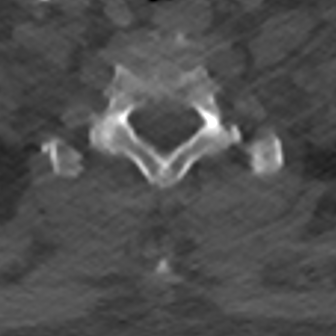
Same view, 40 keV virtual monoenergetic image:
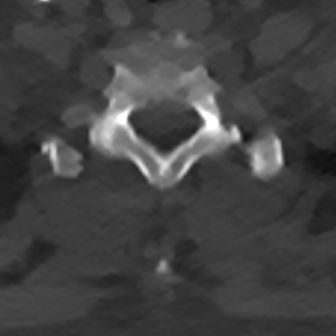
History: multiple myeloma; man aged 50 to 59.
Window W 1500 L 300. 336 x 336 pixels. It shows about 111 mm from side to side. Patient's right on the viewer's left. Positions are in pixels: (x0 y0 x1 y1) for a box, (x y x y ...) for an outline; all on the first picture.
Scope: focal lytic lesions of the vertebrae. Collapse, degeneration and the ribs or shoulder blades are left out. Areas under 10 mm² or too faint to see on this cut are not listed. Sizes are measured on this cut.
Top picture: transverse CT image centered on the spine, conventional reconstruction; low-dose technique without contrast.
The slice lies in the cervical and thoracic spine.
Vertebra: (63 66 261 186).
Lesions:
No lytic lesion is recorded on this cut.